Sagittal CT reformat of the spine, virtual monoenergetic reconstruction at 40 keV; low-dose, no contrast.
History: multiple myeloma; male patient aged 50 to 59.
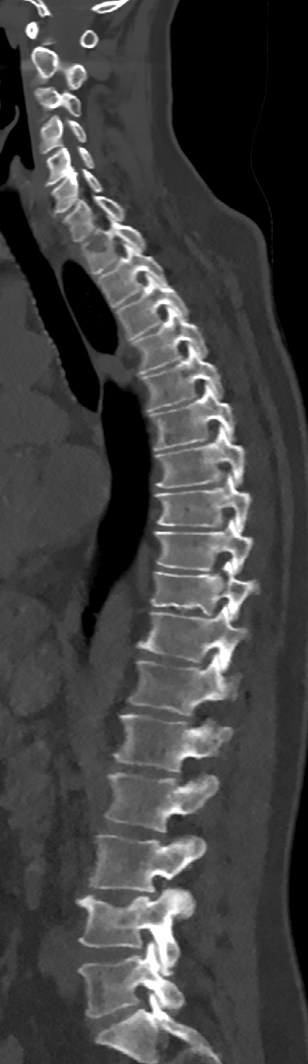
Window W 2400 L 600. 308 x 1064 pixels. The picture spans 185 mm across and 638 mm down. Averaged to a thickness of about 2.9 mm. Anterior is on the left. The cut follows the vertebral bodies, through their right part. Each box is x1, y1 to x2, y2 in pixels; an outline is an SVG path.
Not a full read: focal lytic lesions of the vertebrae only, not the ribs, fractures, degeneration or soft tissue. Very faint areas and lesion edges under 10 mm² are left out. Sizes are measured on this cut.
Levels shown: C1 to L5.
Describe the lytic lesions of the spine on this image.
Osteolytic lesion, 8 mm, at x1=41 y1=61 x2=53 y2=71.
Osteolytic lesion, 13 mm, at x1=86 y1=235 x2=105 y2=251.
Osteolytic lesion, 5 mm, at x1=181 y1=371 x2=188 y2=377.
Osteolytic lesion, 5 mm, at x1=238 y1=541 x2=243 y2=547.
Osteolytic lesion, 7 mm, at x1=231 y1=585 x2=242 y2=593.
Osteolytic lesion, 9 mm, at x1=128 y1=856 x2=138 y2=869.
Osteolytic lesion, 15 mm, at x1=93 y1=981 x2=104 y2=1004.